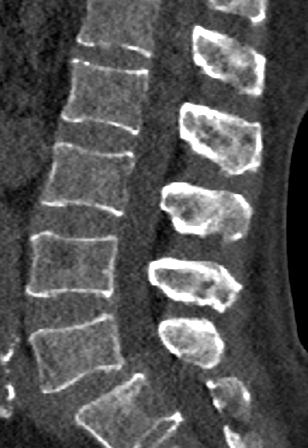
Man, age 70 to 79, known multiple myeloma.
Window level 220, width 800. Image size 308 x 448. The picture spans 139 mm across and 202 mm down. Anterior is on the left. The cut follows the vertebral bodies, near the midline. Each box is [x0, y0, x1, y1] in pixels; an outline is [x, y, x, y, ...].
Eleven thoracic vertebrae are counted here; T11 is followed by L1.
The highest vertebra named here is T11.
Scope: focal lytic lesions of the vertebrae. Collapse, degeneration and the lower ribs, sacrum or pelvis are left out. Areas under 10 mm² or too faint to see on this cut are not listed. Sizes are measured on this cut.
Sagittal reconstruction of a spine CT, conventional image; non-contrast, dual-layer spectral CT.
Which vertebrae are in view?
Levels shown: T11 to L5.
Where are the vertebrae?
T11: [209, 0, 264, 21]
L1: [78, 0, 264, 94]
L2: [61, 60, 260, 174]
L3: [42, 143, 251, 237]
L4: [26, 231, 240, 311]
L5: [29, 313, 223, 392]
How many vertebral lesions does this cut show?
One osteolytic lesion.
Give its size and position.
14 x 6 mm osteolytic lesion, at [41, 339, 55, 367].